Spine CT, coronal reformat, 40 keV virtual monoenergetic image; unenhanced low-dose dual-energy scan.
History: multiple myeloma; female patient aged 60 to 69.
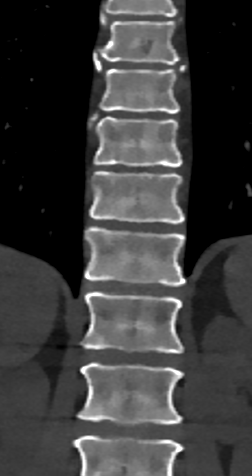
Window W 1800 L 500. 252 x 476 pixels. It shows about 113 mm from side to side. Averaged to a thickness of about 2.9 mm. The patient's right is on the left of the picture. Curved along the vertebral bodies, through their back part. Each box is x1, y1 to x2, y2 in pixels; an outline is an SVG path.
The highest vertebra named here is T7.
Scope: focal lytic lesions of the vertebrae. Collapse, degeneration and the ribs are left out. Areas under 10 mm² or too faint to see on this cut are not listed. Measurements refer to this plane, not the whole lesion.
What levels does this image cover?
Vertebrae in view: T7 to L3.
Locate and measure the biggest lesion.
- Lytic lesion, 7 x 5 mm, at x1=156 y1=308 x2=166 y2=322.